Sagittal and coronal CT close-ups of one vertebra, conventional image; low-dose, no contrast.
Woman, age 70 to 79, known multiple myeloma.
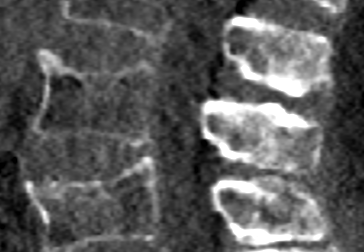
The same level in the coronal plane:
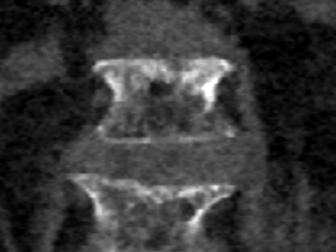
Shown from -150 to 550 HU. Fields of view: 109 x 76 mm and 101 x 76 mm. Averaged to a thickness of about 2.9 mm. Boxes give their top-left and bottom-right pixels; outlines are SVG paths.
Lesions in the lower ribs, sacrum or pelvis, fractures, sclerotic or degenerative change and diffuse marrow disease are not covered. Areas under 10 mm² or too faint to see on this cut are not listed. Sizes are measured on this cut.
Region: lumbar spine.
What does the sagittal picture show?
10 x 5 mm focal osteolytic lesion, at x1=49 y1=75 x2=80 y2=90. 6 x 3 mm focal osteolytic lesion, at x1=262 y1=207 x2=280 y2=223.
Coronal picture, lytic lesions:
7 x 4 mm focal osteolytic lesion, at x1=150 y1=81 x2=172 y2=94. 5 x 4 mm focal osteolytic lesion, at x1=182 y1=202 x2=194 y2=219.
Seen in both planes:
Sagittal x1=49 y1=75 x2=80 y2=90 matches coronal x1=150 y1=81 x2=172 y2=94; AP 9 mm, transverse 7 mm, craniocaudal 5 mm.